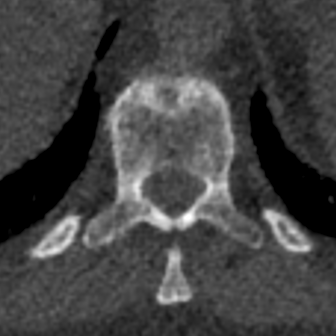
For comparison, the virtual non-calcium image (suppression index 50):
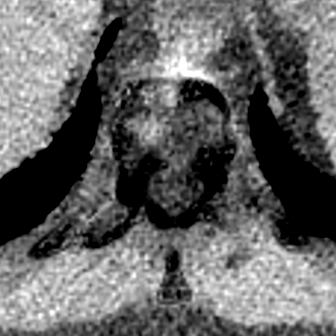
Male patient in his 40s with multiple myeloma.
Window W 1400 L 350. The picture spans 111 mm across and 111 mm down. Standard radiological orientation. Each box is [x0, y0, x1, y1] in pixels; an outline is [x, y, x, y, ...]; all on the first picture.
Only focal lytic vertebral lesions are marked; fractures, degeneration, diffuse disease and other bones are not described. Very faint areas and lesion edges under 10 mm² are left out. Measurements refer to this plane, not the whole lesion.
First image: axial CT slice, enlarged on the vertebra, conventional image; non-contrast, dual-layer spectral CT.
Thoracic spine.
The vertebra's cross-section is at [83, 77, 262, 247].
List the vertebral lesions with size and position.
[{"label": "focal lytic lesion", "size": "8 mm", "location": "[139, 124, 161, 141]"}]